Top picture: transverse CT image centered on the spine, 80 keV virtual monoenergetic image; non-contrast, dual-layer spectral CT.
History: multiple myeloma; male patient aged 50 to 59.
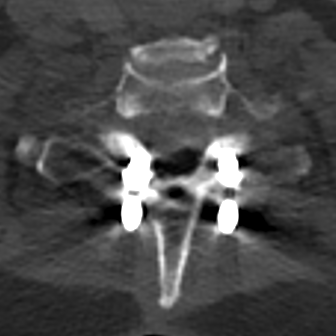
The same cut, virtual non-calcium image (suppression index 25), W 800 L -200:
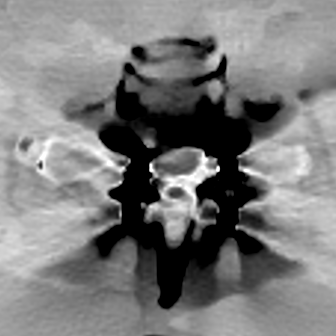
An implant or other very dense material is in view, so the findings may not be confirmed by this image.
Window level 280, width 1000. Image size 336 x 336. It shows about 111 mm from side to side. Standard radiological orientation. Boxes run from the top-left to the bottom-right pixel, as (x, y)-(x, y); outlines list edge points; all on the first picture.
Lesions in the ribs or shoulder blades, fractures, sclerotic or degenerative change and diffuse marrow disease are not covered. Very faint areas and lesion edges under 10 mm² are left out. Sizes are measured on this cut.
The slice lies in the cervical and thoracic spine.
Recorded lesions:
- 6 x 5 mm osteolytic lesion, at (125, 75)-(139, 91).
- 7 x 6 mm osteolytic lesion, at (208, 79)-(225, 100).